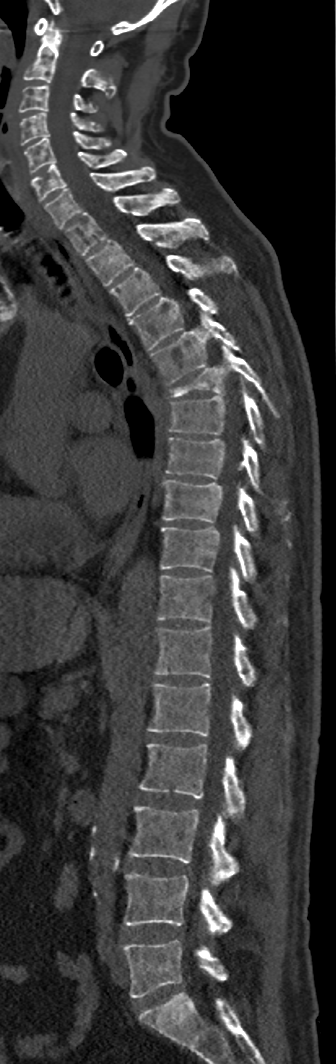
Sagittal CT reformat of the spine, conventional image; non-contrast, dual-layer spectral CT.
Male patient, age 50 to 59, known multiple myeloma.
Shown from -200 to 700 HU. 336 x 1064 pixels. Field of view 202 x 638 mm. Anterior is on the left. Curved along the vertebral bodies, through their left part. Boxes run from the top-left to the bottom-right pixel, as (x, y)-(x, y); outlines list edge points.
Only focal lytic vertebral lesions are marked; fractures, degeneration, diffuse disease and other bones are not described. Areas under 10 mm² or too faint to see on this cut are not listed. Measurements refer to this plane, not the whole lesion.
Vertebrae in view: C1 to L5.
Spine lesions on this image:
[{"label": "osteolytic lesion", "size": "0.5 x 0.3 cm", "location": "in 2 parts (size of the first), (26, 89)-(33, 94) and (26, 98)-(30, 106)"},
{"label": "osteolytic lesion", "size": "0.4 x 0.4 cm", "location": "in 2 parts (size of the first), (24, 132)-(30, 138) and (24, 121)-(30, 129)"},
{"label": "osteolytic lesion", "size": "0.6 x 0.3 cm", "location": "(34, 146)-(40, 154)"},
{"label": "osteolytic lesion", "size": "0.8 x 0.3 cm", "location": "(44, 149)-(49, 161)"},
{"label": "osteolytic lesion", "size": "1.2 x 0.6 cm", "location": "(39, 173)-(52, 190)"},
{"label": "osteolytic lesion", "size": "0.6 x 0.3 cm", "location": "(75, 228)-(82, 236)"},
{"label": "osteolytic lesion", "size": "0.6 x 0.5 cm", "location": "(80, 216)-(87, 225)"},
{"label": "osteolytic lesion", "size": "0.4 x 0.4 cm", "location": "(128, 303)-(134, 309)"},
{"label": "osteolytic lesion", "size": "0.5 x 0.3 cm", "location": "(135, 274)-(140, 279)"},
{"label": "osteolytic lesion", "size": "1.0 x 0.6 cm", "location": "(146, 324)-(158, 337)"},
{"label": "osteolytic lesion", "size": "0.8 x 0.5 cm", "location": "(159, 302)-(168, 313)"},
{"label": "osteolytic lesion", "size": "1.4 x 0.7 cm", "location": "(171, 347)-(183, 368)"},
{"label": "osteolytic lesion", "size": "0.4 x 0.3 cm", "location": "(184, 341)-(190, 346)"},
{"label": "osteolytic lesion", "size": "0.5 x 0.4 cm", "location": "(210, 402)-(216, 409)"},
{"label": "osteolytic lesion", "size": "0.7 x 0.5 cm", "location": "(172, 501)-(180, 511)"},
{"label": "osteolytic lesion", "size": "0.6 x 0.4 cm", "location": "(174, 489)-(180, 497)"},
{"label": "osteolytic lesion", "size": "1.1 x 0.8 cm", "location": "(163, 588)-(175, 604)"},
{"label": "osteolytic lesion", "size": "0.6 x 0.4 cm", "location": "(177, 832)-(183, 841)"}]